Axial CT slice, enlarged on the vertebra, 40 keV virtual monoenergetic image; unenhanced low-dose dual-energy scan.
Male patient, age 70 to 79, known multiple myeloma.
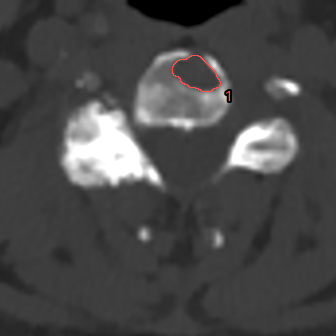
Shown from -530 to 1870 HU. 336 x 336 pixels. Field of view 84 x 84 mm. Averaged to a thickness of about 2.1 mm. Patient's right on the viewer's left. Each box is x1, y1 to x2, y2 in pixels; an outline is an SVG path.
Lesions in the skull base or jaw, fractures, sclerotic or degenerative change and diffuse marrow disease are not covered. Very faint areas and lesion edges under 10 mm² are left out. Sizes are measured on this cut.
The slice lies in the cervical spine.
The slice cuts parts of C4 and C5.
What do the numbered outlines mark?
1. 12 by 7 mm focal lytic lesion, at x1=173 y1=56 x2=219 y2=90.